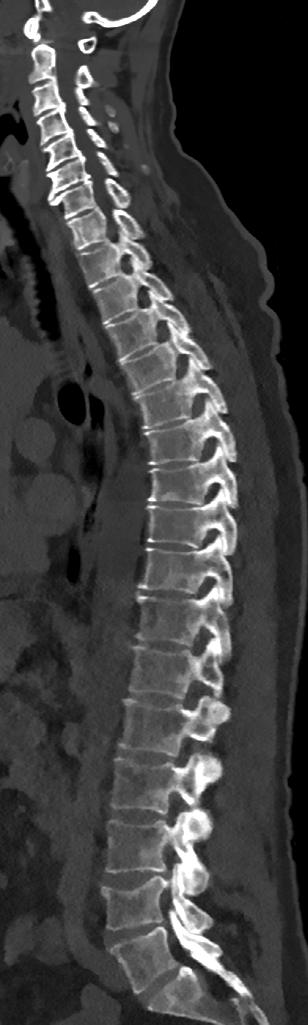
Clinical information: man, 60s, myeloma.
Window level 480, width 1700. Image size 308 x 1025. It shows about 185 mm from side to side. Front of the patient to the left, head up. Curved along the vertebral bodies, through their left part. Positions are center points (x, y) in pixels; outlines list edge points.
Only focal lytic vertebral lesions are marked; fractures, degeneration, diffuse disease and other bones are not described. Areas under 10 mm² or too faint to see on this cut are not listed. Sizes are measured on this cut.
Sagittal reconstruction of a spine CT, 40 keV virtual monoenergetic image; low-dose, no contrast.
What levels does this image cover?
The image shows C1 to L5.
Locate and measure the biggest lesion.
Osteolytic lesion, 16 mm, at center (152, 614).
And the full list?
- Osteolytic lesion, 4 mm, at center (67, 153).
- Osteolytic lesion, 6 mm, at center (131, 340).
- Osteolytic lesion, 16 mm, at center (152, 614).
- Osteolytic lesion, 7 mm, at center (138, 714).
- Osteolytic lesion, 10 mm, seen as 2 separate areas, of which the first was measured, center (137, 779) and center (126, 770).